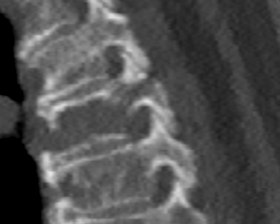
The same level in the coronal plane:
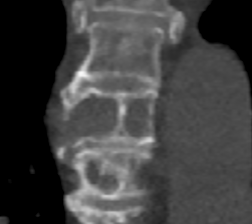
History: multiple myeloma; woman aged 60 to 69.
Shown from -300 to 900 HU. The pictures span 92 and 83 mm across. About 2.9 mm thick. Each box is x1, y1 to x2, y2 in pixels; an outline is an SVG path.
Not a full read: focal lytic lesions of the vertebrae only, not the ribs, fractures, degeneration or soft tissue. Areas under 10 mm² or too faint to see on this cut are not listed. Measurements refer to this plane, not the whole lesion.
Two enlarged CT reformats of a vertebra, sagittal then coronal, monoenergetic 80 keV image; unenhanced low-dose dual-energy scan.
The pictures show the thoracic spine.
The pictures are centered on T5. Neighbors in view: T3, T4, T6 and T7.
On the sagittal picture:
- Osteolytic lesion, 30 x 13 mm, outline M94 99L125 105V118L118 132H93L63 150H52L44 146L46 135L61 127L58 116L62 112L68 108L85 106Z.
- Osteolytic lesion, 14 x 7 mm, outline M68 174L72 177L71 183L82 187L86 193L92 186L98 188V199L91 201L86 195L73 199L66 195L61 182Z.
- Osteolytic lesion, 11 x 6 mm, at x1=123 y1=160 x2=145 y2=189.
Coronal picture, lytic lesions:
Osteolytic lesion, 5 x 3 mm, at x1=111 y1=33 x2=121 y2=45.
Osteolytic lesion, 6 x 4 mm, seen as 2 separate areas, of which the first was measured, x1=136 y1=53 x2=151 y2=68 and x1=143 y1=37 x2=154 y2=48.
Osteolytic lesion, 18 x 13 mm, seen as 2 separate areas, of which the first was measured, x1=69 y1=95 x2=116 y2=137 and x1=123 y1=99 x2=148 y2=136.
Osteolytic lesion, 11 x 6 mm, outline M92 162L100 175H111L115 179V183L110 188H102L91 180L87 165Z.
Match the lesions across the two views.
Sagittal x1=61 y1=174 x2=98 y2=201 matches coronal x1=87 y1=162 x2=115 y2=188; AP 12 mm, transverse 9 mm, craniocaudal 9 mm.